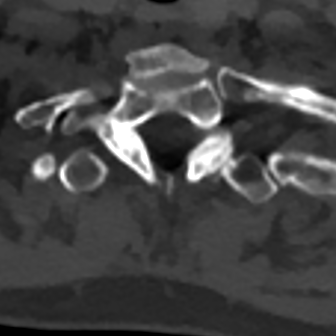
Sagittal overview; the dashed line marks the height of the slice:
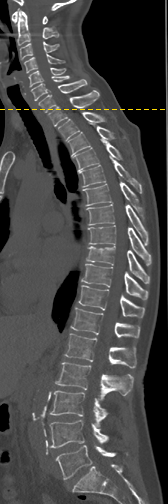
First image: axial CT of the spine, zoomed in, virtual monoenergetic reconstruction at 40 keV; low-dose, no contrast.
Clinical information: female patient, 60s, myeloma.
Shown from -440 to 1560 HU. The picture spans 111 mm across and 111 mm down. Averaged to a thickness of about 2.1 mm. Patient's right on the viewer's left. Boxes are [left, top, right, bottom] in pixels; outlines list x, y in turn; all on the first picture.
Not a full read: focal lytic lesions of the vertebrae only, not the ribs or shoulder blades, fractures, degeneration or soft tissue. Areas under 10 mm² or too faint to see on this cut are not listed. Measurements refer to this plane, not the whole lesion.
The slice cuts parts of C7, T1 and T2.
Recorded lesions:
9 x 4 mm osteolytic lesion, at [135, 58, 162, 69].
7 x 4 mm osteolytic lesion, at [135, 99, 152, 113].
8 x 6 mm osteolytic lesion, outline [204, 88, 210, 91, 214, 99, 213, 107, 192, 107, 191, 95].